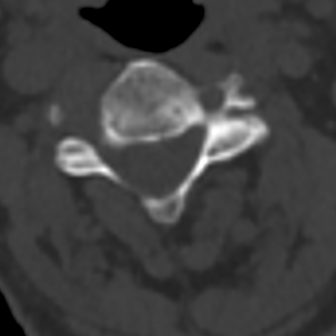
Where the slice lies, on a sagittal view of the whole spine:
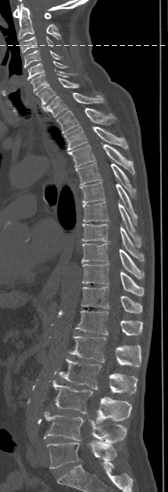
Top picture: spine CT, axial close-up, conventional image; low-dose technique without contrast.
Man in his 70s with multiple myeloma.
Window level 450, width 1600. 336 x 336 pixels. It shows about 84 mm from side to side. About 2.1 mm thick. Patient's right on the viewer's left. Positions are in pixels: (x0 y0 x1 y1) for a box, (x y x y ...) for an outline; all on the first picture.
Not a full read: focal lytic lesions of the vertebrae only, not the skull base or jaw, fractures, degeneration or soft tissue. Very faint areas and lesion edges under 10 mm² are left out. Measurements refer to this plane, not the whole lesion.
The slice passes through C3.
Findings:
No focal lytic lesion is marked on this image.